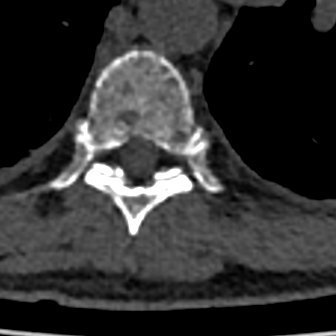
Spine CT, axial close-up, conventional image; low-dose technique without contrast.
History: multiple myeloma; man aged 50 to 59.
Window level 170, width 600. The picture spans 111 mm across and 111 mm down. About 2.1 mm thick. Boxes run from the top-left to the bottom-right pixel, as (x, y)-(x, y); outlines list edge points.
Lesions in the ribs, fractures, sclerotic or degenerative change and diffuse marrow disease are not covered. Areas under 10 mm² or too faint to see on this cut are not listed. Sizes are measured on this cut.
The slice lies in the thoracic spine.
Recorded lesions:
6 x 4 mm lytic lesion, in 2 parts (size of the first), (97, 95)-(113, 109) and (121, 81)-(131, 94).
9 x 5 mm lytic lesion, at (114, 110)-(140, 124).